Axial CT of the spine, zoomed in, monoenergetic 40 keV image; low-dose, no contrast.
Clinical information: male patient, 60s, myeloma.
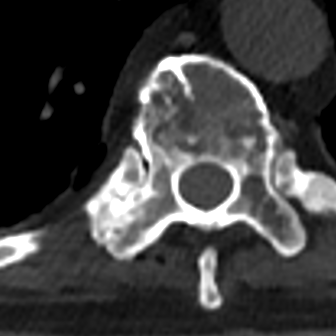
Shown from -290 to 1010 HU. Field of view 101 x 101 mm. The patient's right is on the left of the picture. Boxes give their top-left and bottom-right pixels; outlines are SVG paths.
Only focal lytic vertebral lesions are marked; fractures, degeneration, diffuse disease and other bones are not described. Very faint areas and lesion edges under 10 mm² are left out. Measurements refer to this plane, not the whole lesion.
The slice lies in the thoracic spine.
The slice cuts parts of T9 and T10.
Vertebra: x1=98 y1=55 x2=304 y2=258.
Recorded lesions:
Focal lytic lesion, 5 mm, at x1=152 y1=94 x2=164 y2=106.
Focal lytic lesion, 34 mm, outline M191 64H204L213 71H222L229 78L231 89L239 85L248 91L244 100L238 97L235 102L228 103L223 114L231 128L238 123L247 126L250 122L244 118L243 109L248 105L255 114L256 124L262 128L264 151L257 147L254 135L228 138L222 127L218 130L215 117L211 123L209 114L206 123L200 122L196 133L186 131L173 118L178 105L172 97L179 89L186 100L194 101V79L189 81L185 75L186 67Z.